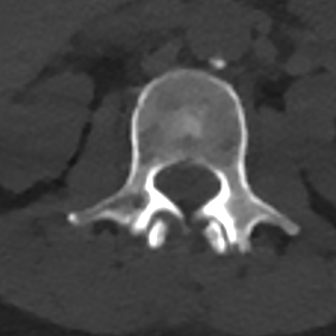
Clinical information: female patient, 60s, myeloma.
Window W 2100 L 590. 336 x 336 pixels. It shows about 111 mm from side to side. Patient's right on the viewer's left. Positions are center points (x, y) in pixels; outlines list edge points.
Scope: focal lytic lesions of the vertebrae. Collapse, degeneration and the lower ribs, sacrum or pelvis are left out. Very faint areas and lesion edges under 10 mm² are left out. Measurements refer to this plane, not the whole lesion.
Axial CT slice, enlarged on the vertebra, virtual monoenergetic reconstruction at 40 keV; low-dose technique without contrast.
Region: lumbar spine.
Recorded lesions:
No lytic lesion is recorded on this cut.